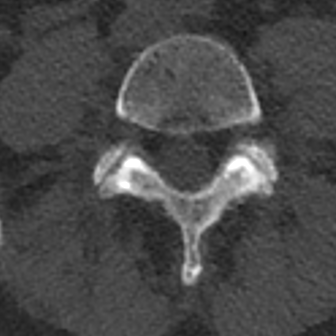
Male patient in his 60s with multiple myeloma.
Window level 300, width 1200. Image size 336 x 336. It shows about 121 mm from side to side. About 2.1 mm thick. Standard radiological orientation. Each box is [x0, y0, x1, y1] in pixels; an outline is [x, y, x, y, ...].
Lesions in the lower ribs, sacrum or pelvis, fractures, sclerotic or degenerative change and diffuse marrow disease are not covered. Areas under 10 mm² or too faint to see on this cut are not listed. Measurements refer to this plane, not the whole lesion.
Axial CT slice, enlarged on the vertebra, 80 keV virtual monoenergetic image; low-dose, no contrast.
The slice lies in the lumbar spine.
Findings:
| Finding | Size | Location |
|---|---|---|
| lytic lesion | 11 mm | [157, 112, 187, 127] |